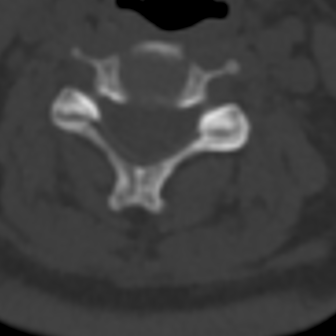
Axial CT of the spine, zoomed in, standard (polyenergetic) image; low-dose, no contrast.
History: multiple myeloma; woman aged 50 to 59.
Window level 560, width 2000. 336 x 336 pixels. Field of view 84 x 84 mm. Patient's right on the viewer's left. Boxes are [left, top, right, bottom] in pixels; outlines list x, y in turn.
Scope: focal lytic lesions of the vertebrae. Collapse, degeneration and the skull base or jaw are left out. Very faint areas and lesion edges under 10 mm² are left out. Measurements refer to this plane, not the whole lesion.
Region: cervical spine.
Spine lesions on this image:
No lytic lesion was outlined on this cut.